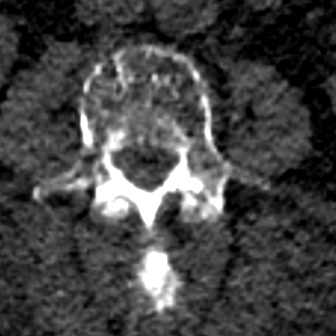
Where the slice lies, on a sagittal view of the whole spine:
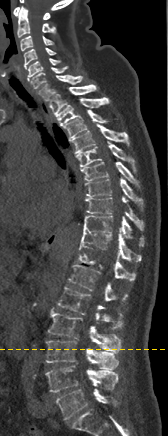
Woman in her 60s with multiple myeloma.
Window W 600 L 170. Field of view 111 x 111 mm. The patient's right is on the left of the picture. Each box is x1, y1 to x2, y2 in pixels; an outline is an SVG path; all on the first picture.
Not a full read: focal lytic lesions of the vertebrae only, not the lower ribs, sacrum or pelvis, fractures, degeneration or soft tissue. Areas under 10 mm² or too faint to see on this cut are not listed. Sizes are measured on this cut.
First image: transverse CT image centered on the spine, standard (polyenergetic) image; low-dose technique without contrast.
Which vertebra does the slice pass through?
The slice cuts parts of L2 and L3.
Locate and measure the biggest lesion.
Lytic lesion, 34 by 20 mm, outline M138 51H144L148 57H168L186 70L195 84L198 107L204 114L201 126L195 130L197 135L190 136L185 132L173 106H156L152 102L155 93L163 86L168 87L176 101L180 74L175 75L174 81L168 74H153L151 87L141 100H124L134 81L128 59Z.
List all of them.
- Lytic lesion, 7 by 4 mm, at x1=102 y1=57 x2=115 y2=78.
- Lytic lesion, 34 by 20 mm, outline M138 51H144L148 57H168L186 70L195 84L198 107L204 114L201 126L195 130L197 135L190 136L185 132L173 106H156L152 102L155 93L163 86L168 87L176 101L180 74L175 75L174 81L168 74H153L151 87L141 100H124L134 81L128 59Z.